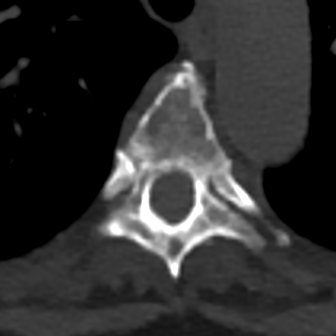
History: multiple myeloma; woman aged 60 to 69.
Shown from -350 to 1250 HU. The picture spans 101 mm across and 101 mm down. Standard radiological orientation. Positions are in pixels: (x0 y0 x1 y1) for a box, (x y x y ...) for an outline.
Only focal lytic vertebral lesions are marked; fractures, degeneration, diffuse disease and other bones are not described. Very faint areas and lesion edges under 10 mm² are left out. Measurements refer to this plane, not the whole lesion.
Spine CT, axial close-up, 40 keV virtual monoenergetic image; unenhanced low-dose dual-energy scan.
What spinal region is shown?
Thoracic spine.
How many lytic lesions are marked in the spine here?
One focal osteolytic lesion.
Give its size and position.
- Focal osteolytic lesion, 18 x 14 mm, outline (172 89 189 90 189 105 198 109 205 122 205 131 200 136 192 136 190 129 181 125 187 117 175 104 167 106 170 121 163 123 159 132 149 135 149 118).